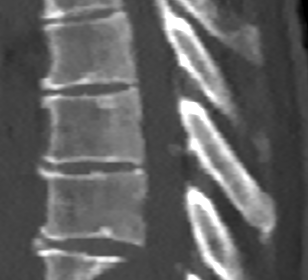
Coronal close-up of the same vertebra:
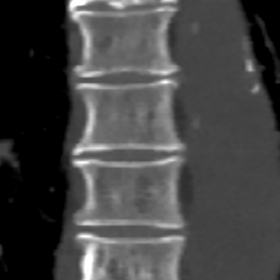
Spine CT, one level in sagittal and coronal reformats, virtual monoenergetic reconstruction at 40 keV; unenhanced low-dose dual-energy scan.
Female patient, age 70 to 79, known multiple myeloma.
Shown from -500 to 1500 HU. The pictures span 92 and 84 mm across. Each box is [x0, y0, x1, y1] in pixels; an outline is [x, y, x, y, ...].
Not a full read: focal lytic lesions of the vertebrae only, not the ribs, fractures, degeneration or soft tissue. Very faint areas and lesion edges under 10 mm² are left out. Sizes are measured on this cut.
The pictures show the thoracic spine.
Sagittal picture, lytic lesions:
| Label | Size on this cut | Position |
|---|---|---|
| focal lytic lesion | partly shown | [94, 254, 164, 279] |
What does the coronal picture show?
| Label | Size on this cut | Position |
|---|---|---|
| focal lytic lesion | 6 x 4 mm | [96, 35, 111, 52] |
| focal lytic lesion | 10 x 4 mm | [135, 176, 149, 210] |